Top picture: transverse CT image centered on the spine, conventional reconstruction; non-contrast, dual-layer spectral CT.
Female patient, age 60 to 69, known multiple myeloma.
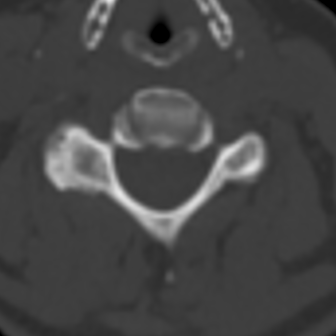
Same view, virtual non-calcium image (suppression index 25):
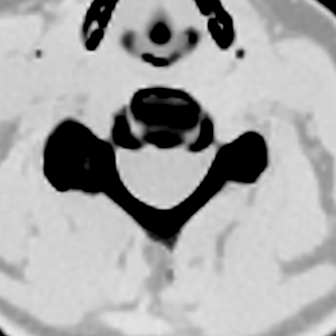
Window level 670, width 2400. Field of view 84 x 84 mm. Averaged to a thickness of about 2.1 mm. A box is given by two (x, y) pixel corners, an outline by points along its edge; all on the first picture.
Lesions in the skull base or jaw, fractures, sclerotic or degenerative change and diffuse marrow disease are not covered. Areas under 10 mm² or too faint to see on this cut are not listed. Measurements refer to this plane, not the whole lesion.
Region: cervical spine.
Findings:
No lytic lesion is recorded on this cut.